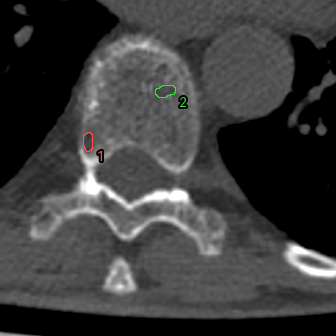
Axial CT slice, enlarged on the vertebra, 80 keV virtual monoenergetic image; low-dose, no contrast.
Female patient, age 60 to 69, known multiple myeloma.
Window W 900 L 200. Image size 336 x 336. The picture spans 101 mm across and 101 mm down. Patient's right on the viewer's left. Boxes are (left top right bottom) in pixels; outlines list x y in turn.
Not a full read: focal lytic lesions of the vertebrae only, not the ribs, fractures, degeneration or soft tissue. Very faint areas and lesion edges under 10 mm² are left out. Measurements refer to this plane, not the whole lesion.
Thoracic spine.
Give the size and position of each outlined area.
1. 0.5 x 0.2 cm lytic lesion, at (84 133 91 150).
2. Lytic lesion, 0.6 x 0.3 cm, at (156 86 174 96).